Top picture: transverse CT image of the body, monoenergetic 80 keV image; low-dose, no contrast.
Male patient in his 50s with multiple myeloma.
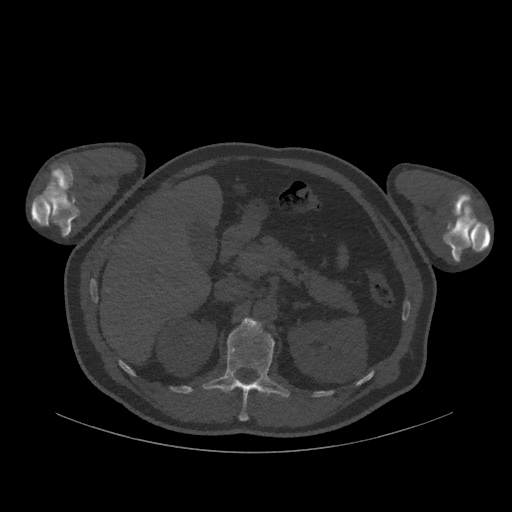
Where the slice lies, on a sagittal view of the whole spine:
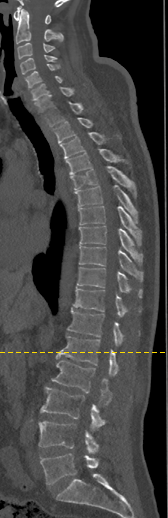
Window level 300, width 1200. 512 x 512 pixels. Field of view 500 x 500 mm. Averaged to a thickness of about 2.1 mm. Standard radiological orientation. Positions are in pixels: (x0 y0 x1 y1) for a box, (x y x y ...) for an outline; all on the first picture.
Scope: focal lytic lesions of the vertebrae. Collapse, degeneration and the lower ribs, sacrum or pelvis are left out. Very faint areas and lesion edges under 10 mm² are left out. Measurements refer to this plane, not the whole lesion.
Level: L1.
Vertebra: (203 318 289 420).
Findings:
No lytic lesion is recorded on this cut.